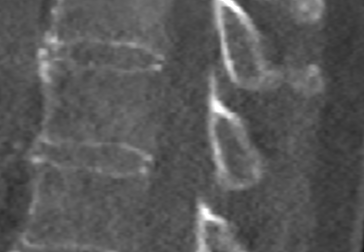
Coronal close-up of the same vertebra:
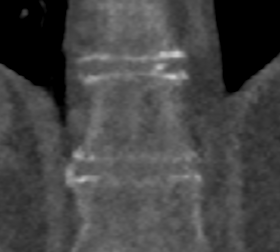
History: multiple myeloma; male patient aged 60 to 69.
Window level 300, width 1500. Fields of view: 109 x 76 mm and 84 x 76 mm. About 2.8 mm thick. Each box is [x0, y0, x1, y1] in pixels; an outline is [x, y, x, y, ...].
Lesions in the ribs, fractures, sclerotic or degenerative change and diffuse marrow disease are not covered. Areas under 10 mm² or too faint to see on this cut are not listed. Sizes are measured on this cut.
Spine CT, one level in sagittal and coronal reformats, conventional image; low-dose technique without contrast.
Thoracic spine.
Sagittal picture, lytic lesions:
6 x 5 mm osteolytic lesion, at [54, 101, 69, 121].
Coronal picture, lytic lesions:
Osteolytic lesion, 6 x 5 mm, at [140, 116, 156, 135].
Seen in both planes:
Sagittal [54, 101, 69, 121] matches coronal [140, 116, 156, 135]; AP 5 mm, transverse 5 mm, craniocaudal 6 mm.